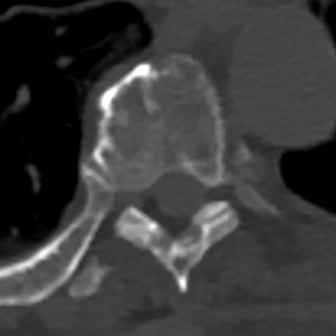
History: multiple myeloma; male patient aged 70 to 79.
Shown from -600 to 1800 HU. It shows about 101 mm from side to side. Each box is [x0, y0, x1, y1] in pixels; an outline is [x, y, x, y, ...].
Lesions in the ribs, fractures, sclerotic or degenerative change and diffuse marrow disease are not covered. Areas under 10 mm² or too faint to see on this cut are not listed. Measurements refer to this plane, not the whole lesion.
Transverse CT image centered on the spine, virtual monoenergetic reconstruction at 40 keV; low-dose technique without contrast.
Region: thoracic spine.
Vertebra: [93, 58, 237, 291].
Spine lesions on this image:
10 x 9 mm lytic lesion, at [114, 84, 145, 114].